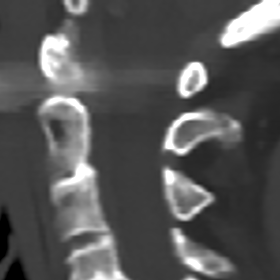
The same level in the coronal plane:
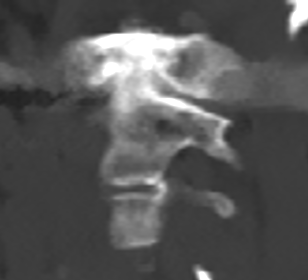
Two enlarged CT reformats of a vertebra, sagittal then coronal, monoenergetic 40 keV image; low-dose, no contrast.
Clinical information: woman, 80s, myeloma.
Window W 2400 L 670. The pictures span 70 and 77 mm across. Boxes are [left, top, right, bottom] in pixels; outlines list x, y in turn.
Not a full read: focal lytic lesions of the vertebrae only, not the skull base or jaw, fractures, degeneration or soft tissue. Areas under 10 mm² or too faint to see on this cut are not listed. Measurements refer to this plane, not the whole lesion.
Region: cervical spine.
Centered on C2. Neighbors in view: C1, C3 and C4.
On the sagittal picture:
- Focal lytic lesion, 5 x 3 mm, at [50, 120, 62, 140].
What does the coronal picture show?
Focal lytic lesion, 8 x 4 mm, at [155, 120, 184, 138].
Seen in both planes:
The lesion at [50, 120, 62, 140] (sagittal) is the one at [155, 120, 184, 138] (coronal).